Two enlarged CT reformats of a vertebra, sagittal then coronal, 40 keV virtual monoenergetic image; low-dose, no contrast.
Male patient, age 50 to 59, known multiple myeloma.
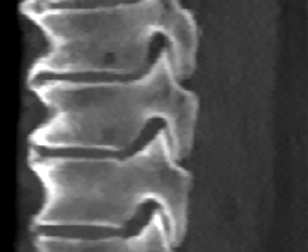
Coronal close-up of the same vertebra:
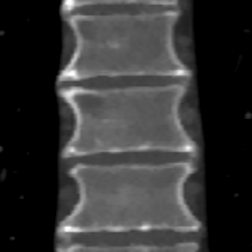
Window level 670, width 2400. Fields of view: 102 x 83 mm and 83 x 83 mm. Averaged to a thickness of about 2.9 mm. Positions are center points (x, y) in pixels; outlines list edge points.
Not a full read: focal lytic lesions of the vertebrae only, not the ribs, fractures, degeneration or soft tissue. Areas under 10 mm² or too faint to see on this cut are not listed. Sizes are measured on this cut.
The pictures show the thoracic spine.
The pictures are centered on T9. Also in view: T7, T8, T10 and T11.
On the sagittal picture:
- Lytic lesion, 13 x 6 mm, at center (94, 96).
- Lytic lesion, 5 x 4 mm, at center (108, 134).
- Lytic lesion, partly visible, at center (92, 248).
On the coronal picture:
Lytic lesion, 9 x 5 mm, at center (89, 103).
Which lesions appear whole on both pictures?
The lesion at center (94, 96) (sagittal) is the one at center (89, 103) (coronal): 13 mm front to back, 8 mm side to side, 6 mm tall.